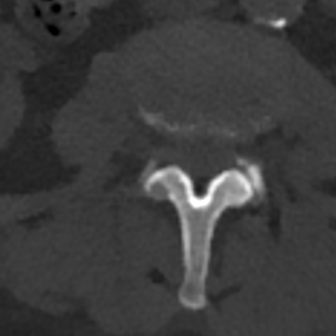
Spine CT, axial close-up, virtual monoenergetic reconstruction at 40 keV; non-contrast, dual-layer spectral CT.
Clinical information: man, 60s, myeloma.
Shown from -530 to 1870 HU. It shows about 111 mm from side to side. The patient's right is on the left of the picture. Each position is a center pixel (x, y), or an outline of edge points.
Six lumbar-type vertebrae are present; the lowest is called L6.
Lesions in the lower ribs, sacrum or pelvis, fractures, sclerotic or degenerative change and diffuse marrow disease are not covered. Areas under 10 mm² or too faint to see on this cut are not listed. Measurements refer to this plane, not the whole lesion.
Lumbar spine.
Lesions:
No focal lytic lesion is marked on this image.